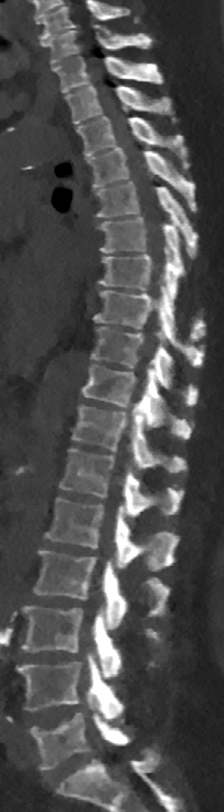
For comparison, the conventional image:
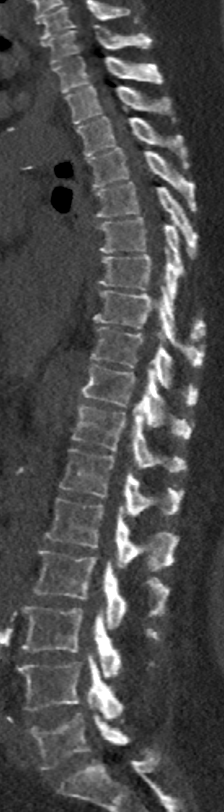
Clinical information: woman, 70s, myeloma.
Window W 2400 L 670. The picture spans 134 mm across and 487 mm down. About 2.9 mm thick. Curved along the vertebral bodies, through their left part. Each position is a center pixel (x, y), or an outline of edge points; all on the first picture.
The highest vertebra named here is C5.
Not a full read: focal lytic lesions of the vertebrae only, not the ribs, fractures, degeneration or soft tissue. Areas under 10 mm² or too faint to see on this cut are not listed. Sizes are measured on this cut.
First image: spine CT, sagittal reformat, 40 keV virtual monoenergetic image; non-contrast, dual-layer spectral CT.
The image shows C5 to L5.
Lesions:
12 by 7 mm focal lytic lesion, at center (101, 170). Focal lytic lesion, 8 by 3 mm, at center (126, 199). 9 by 4 mm focal lytic lesion, at center (116, 268). Focal lytic lesion, 16 by 8 mm, at center (107, 385). 8 by 6 mm focal lytic lesion, at center (65, 628). Focal lytic lesion, 5 by 5 mm, at center (62, 739).
Total: six focal lytic lesions. The largest measures 16 by 8 mm.